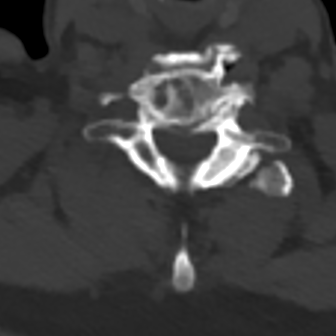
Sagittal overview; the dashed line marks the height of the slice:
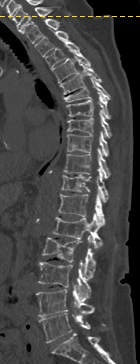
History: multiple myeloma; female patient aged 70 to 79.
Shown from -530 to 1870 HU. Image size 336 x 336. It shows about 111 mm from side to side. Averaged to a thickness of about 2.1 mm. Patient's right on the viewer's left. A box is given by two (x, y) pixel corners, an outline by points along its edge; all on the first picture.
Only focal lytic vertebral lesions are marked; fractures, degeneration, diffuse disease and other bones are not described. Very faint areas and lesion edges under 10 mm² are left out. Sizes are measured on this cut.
First image: transverse CT image centered on the spine, 40 keV virtual monoenergetic image; unenhanced low-dose dual-energy scan.
Levels in the slice: C5, C6, C7 and T1.
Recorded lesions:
14 by 5 mm osteolytic lesion, in 2 parts (size of the first), outline (171, 78) (179, 78) (181, 88) (188, 90) (192, 96) (192, 109) (188, 115) (182, 106) (178, 90) (170, 82) and (155, 82)-(166, 107).